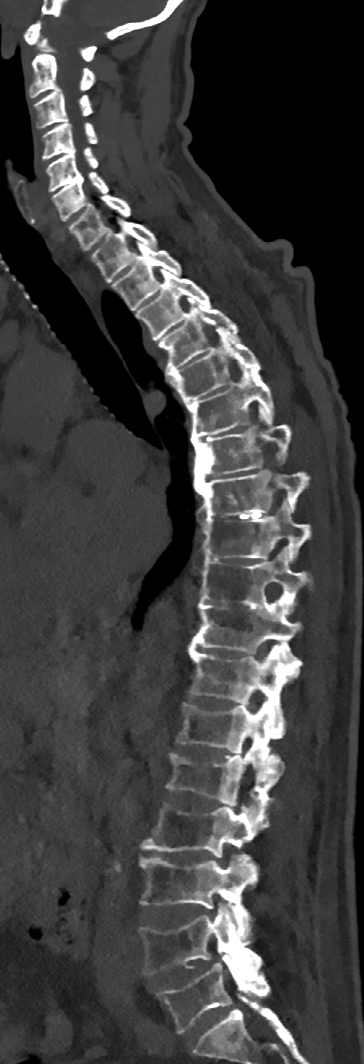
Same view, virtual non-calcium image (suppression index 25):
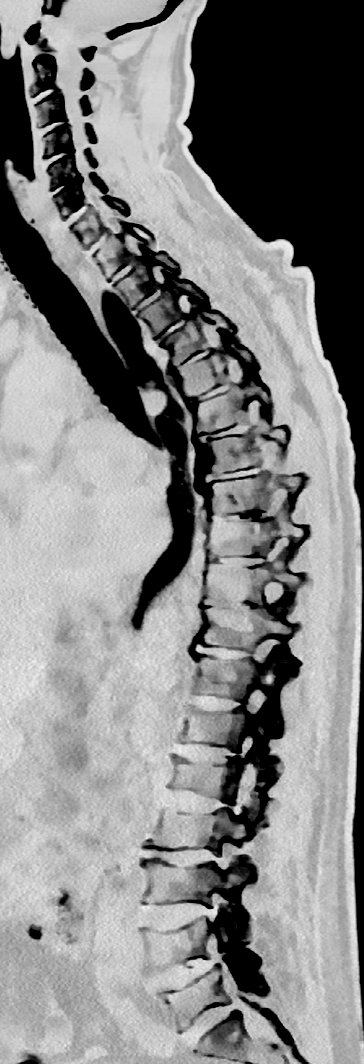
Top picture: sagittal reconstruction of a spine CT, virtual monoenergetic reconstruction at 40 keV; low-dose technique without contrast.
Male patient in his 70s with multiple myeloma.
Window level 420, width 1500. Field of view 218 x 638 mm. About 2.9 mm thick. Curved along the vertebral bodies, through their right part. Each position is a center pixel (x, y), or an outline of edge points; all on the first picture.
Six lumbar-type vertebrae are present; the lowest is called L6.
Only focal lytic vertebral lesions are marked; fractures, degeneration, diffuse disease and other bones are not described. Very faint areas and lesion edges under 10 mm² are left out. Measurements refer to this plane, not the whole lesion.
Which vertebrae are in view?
Vertebrae in view: C1 to L6.
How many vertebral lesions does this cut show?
17 focal lytic lesions.
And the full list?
Focal lytic lesion, 5 x 3 mm, at center (45, 105).
Focal lytic lesion, 5 x 3 mm, at center (63, 211).
Focal lytic lesion, 13 x 9 mm, at center (87, 222).
Focal lytic lesion, 5 x 3 mm, at center (85, 239).
Focal lytic lesion, 6 x 3 mm, at center (100, 257).
Focal lytic lesion, 5 x 3 mm, at center (132, 285).
Focal lytic lesion, 8 x 6 mm, at center (193, 334).
Focal lytic lesion, 10 x 6 mm, at center (218, 364).
Focal lytic lesion, 12 x 9 mm, at center (206, 411).
Focal lytic lesion, 7 x 5 mm, at center (224, 503).
Focal lytic lesion, 28 x 20 mm, seen as 3 separate areas, of which the first was measured, outline (211, 565) (218, 565) (221, 574) (224, 572) (224, 567) (232, 567) (234, 571) (239, 570) (238, 574) (246, 577) (246, 580) (242, 582) (246, 591) (244, 598) (231, 599) (221, 593) (218, 597) (211, 597) (209, 595) (210, 589) (206, 586) (208, 582) (206, 576) (211, 571), center (226, 535) and center (256, 530).
Focal lytic lesion, 29 x 17 mm, outline (229, 603) (242, 604) (242, 606) (235, 609) (238, 610) (240, 614) (245, 616) (245, 620) (249, 620) (252, 624) (252, 630) (237, 630) (231, 626) (221, 626) (209, 616) (209, 611) (211, 609) (215, 612) (221, 613) (223, 611) (232, 612) (233, 611) (227, 607).
Focal lytic lesion, 6 x 4 mm, at center (266, 680).
Focal lytic lesion, 14 x 8 mm, at center (194, 729).
Focal lytic lesion, 11 x 7 mm, at center (214, 774).
Focal lytic lesion, 19 x 11 mm, seen as 2 separate areas, of which the first was measured, center (160, 882) and center (177, 872).
Focal lytic lesion, 15 x 12 mm, seen as 2 separate areas, of which the first was measured, center (178, 940) and center (160, 955).